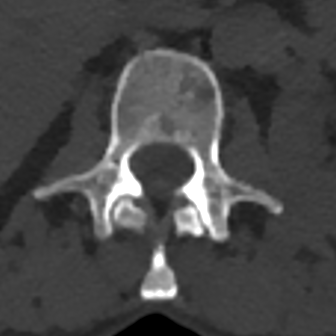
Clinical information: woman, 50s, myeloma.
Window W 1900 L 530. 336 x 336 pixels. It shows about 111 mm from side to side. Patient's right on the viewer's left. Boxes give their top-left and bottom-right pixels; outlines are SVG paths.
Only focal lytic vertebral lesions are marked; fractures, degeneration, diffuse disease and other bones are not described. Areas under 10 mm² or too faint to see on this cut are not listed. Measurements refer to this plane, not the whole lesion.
Axial CT of the spine, zoomed in, monoenergetic 40 keV image; non-contrast, dual-layer spectral CT.
Region: lumbar spine.
Levels in the slice: L1 and L2.
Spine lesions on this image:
12 x 7 mm focal lytic lesion, at x1=180 y1=77 x2=214 y2=103.
Summary: one focal lytic lesion.